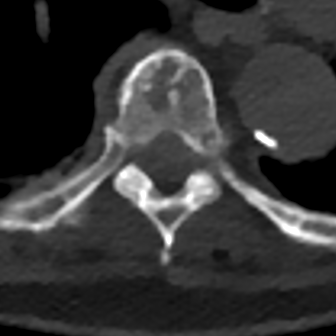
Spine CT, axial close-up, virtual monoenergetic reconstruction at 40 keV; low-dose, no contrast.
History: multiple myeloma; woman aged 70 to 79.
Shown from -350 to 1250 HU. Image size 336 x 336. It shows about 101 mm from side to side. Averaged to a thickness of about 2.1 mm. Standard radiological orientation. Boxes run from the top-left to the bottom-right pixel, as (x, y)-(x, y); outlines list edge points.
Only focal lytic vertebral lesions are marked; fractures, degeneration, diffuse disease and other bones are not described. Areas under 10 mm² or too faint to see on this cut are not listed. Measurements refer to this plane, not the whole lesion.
Thoracic spine.
The vertebra's cross-section is at (116, 50)-(221, 250).
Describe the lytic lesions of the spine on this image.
| Finding | Size | Location |
|---|---|---|
| osteolytic lesion | 16 mm | seen as 2 separate areas, of which the first was measured, outline (165, 60) (173, 63) (176, 70) (170, 77) (167, 104) (162, 110) (157, 110) (146, 96) (155, 82) (155, 70) (159, 69) and (175, 70)-(199, 97) |